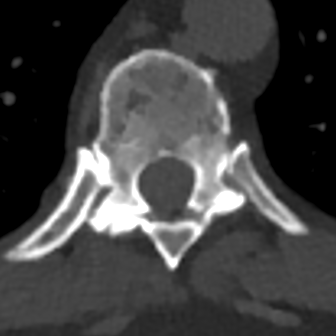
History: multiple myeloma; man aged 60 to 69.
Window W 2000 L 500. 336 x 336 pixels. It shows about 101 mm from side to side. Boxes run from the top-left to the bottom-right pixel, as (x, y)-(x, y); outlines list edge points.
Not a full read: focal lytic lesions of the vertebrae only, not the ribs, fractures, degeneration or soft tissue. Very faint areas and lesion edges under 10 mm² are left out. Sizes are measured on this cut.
Transverse CT image centered on the spine, monoenergetic 40 keV image; non-contrast, dual-layer spectral CT.
The slice lies in the thoracic spine.
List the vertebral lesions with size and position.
[{"label": "focal osteolytic lesion", "size": "7 x 5 mm", "location": "(126, 93)-(144, 110)"}]